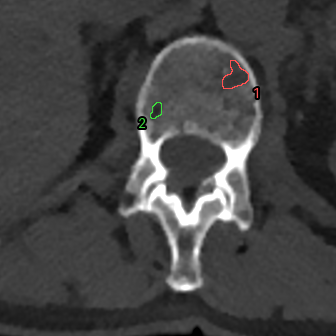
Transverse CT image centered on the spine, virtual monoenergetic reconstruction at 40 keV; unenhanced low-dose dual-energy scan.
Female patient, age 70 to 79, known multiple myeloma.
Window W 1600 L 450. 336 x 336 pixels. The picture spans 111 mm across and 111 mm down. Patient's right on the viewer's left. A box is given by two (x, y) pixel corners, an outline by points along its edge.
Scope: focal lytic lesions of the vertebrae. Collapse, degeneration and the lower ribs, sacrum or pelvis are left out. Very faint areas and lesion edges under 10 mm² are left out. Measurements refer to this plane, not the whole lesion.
Region: thoracic and lumbar spine.
Levels in the slice: T12 and L1.
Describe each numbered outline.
1. 9 x 7 mm focal lytic lesion, outline (231, 61) (234, 61) (247, 74) (247, 79) (240, 84) (224, 87) (224, 78) (233, 71).
2. 5 x 3 mm focal lytic lesion, at (151, 103)-(160, 117).